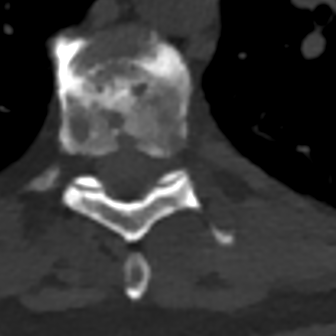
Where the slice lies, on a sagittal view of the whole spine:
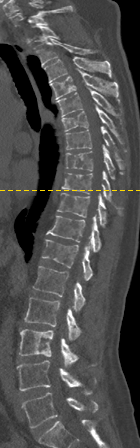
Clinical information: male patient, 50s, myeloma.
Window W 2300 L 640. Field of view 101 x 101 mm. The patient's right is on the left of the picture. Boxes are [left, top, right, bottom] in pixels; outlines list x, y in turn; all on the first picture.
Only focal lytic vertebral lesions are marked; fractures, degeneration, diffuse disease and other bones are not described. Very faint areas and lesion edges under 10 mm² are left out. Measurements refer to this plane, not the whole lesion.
Top picture: axial CT slice, enlarged on the vertebra, virtual monoenergetic reconstruction at 40 keV; low-dose, no contrast.
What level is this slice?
Levels in the slice: T8 and T9.
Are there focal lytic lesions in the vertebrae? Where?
- 0.8 x 0.5 cm osteolytic lesion, at [72, 116, 88, 141].
- 0.8 x 0.5 cm osteolytic lesion, at [102, 111, 123, 128].